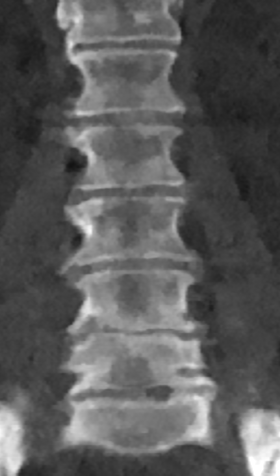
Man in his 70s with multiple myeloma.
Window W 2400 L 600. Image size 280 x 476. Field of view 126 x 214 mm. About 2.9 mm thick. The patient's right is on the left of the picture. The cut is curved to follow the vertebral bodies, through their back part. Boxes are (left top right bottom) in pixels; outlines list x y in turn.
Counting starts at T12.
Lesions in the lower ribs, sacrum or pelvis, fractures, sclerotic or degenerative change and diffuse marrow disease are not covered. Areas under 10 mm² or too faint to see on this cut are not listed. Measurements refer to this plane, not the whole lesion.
Coronal CT reformat of the spine, monoenergetic 40 keV image; low-dose, no contrast.
Levels shown: T12 to L5.
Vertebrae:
T12: (66 0 180 47)
L1: (68 50 184 115)
L2: (66 124 182 188)
L3: (66 197 193 263)
L4: (68 269 197 333)
L5: (63 333 212 393)
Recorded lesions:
No lytic lesion is recorded on this cut.